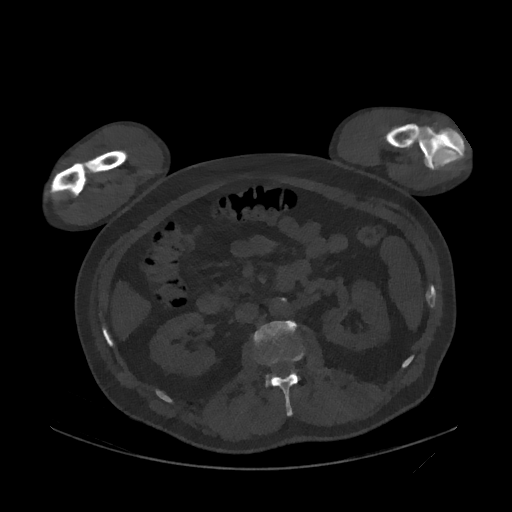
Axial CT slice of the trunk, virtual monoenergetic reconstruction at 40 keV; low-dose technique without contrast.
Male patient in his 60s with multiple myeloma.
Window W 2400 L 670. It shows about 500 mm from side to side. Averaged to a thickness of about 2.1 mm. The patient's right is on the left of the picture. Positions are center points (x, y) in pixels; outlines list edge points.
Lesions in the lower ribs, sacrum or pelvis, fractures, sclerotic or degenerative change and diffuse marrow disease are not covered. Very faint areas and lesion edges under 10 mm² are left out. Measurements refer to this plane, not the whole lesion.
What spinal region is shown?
The slice lies in the lumbar spine.
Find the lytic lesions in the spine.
No lytic lesion was outlined on this cut.